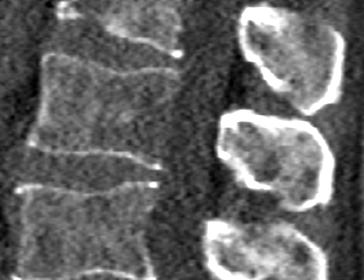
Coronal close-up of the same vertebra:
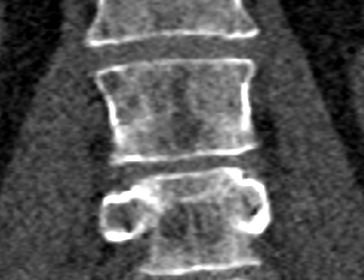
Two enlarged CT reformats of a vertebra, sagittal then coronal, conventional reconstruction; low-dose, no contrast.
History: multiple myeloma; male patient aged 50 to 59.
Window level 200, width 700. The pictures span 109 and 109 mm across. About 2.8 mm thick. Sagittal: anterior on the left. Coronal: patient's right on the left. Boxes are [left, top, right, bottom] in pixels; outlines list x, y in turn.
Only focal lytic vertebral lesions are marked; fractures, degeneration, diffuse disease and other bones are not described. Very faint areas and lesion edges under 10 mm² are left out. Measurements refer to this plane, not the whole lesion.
Lumbar spine.
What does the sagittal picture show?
Partly shown focal osteolytic lesion, outline [78, 0, 109, 0, 109, 5, 103, 12, 80, 12, 73, 5].
26 x 22 mm focal osteolytic lesion, outline [145, 86, 155, 95, 154, 105, 167, 104, 167, 166, 163, 166, 160, 159, 148, 158, 142, 151, 104, 150, 88, 142, 95, 116, 104, 115, 113, 128, 130, 123, 141, 110, 141, 92].
8 x 5 mm focal osteolytic lesion, outline [269, 157, 275, 161, 275, 174, 269, 179, 262, 180, 257, 170].
15 x 9 mm focal osteolytic lesion, outline [46, 228, 60, 238, 62, 262, 57, 265, 53, 276, 35, 277, 33, 255, 36, 251, 36, 232, 41, 234].
6 x 4 mm focal osteolytic lesion, at [295, 246, 309, 263].
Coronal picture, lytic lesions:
6 x 4 mm focal osteolytic lesion, at [152, 11, 167, 32].
7 x 6 mm focal osteolytic lesion, outline [108, 72, 119, 75, 123, 82, 110, 94, 106, 92, 106, 84, 101, 78].
23 x 9 mm focal osteolytic lesion, outline [178, 77, 185, 82, 188, 110, 197, 120, 197, 141, 194, 150, 191, 147, 178, 147, 172, 154, 168, 151, 168, 120, 177, 107, 171, 104, 171, 79].
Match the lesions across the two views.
The lesion at [88, 86, 167, 166] (sagittal) is the one at [168, 77, 197, 154] (coronal): 24 mm front to back, 9 mm side to side, 24 mm tall.